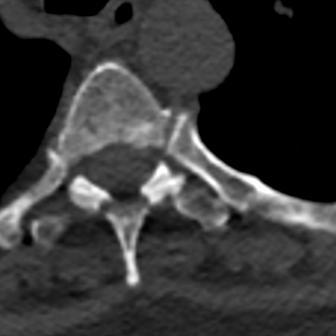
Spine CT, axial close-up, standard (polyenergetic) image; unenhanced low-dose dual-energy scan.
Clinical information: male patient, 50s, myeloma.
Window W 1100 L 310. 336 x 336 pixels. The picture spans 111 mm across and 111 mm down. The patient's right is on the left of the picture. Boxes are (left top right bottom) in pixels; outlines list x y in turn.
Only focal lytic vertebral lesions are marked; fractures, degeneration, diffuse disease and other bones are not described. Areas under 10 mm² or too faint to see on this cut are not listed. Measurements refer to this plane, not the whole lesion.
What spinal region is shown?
Region: thoracic spine.
The slice cuts parts of T4 and T5.
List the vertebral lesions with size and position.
No lytic lesion is recorded on this cut.